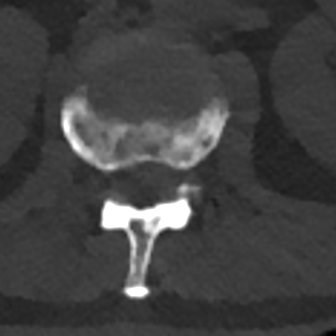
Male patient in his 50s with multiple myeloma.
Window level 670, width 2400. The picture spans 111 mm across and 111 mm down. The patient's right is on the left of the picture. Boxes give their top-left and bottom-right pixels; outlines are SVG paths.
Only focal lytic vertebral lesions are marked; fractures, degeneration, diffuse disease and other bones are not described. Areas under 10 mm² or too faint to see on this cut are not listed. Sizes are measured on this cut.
Axial CT slice, enlarged on the vertebra, monoenergetic 40 keV image; unenhanced low-dose dual-energy scan.
Lumbar spine.
The slice passes through L1.
Spine lesions on this image:
6 x 3 mm focal osteolytic lesion, at x1=116 y1=141 x2=125 y2=157.
In all, one focal osteolytic lesion on this image.